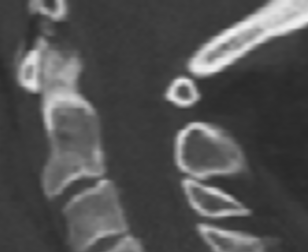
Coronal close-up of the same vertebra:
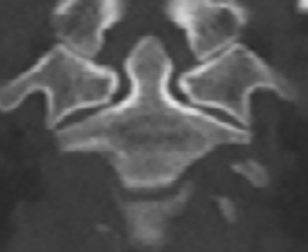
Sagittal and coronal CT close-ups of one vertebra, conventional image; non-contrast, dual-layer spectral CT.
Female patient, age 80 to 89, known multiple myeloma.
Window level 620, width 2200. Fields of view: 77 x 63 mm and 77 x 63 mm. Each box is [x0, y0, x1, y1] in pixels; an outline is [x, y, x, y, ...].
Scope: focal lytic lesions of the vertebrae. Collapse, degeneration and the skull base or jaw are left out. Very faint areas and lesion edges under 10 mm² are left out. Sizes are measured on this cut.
Cervical spine.
The pictures are centered on C2. Neighbors in view: C1, C3 and C4.
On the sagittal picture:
No lytic lesion was outlined on this cut.
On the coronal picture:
No lytic lesion is recorded on this cut.